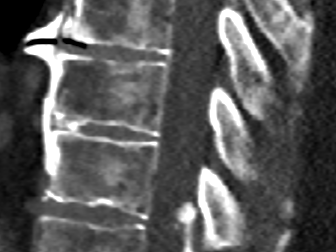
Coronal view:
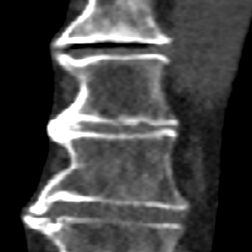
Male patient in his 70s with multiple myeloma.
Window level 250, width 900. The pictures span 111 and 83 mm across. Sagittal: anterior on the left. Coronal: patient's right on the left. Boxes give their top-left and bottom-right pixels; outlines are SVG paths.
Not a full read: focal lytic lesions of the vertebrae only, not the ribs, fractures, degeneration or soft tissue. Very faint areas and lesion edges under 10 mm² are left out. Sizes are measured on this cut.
Spine CT, one level in sagittal and coronal reformats, standard (polyenergetic) image; low-dose, no contrast.
Region: thoracic spine.
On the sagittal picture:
- Focal osteolytic lesion, partly visible, at x1=89 y1=0 x2=127 y2=10.
- Focal osteolytic lesion, partly visible, at x1=151 y1=0 x2=171 y2=29.
- Focal osteolytic lesion, 18 by 13 mm, at x1=62 y1=62 x2=102 y2=114.
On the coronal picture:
- Focal osteolytic lesion, 20 by 18 mm, outline M109 63L131 65L147 80V94L142 97L144 102L137 112L122 110L117 104L110 102L107 106L114 117L109 118L103 116L93 102L94 96L89 87L95 79V72L100 66Z.
- Focal osteolytic lesion, 8 by 6 mm, seen as 2 separate areas, of which the first was measured, x1=154 y1=178 x2=171 y2=202 and x1=134 y1=150 x2=153 y2=173.
- Focal osteolytic lesion, 5 by 4 mm, at x1=89 y1=229 x2=100 y2=244.
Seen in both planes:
The lesion at x1=62 y1=62 x2=102 y2=114 (sagittal) is the one at x1=89 y1=63 x2=147 y2=118 (coronal): 13 mm front to back, 19 mm side to side, 18 mm tall.